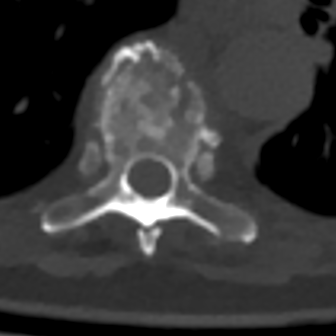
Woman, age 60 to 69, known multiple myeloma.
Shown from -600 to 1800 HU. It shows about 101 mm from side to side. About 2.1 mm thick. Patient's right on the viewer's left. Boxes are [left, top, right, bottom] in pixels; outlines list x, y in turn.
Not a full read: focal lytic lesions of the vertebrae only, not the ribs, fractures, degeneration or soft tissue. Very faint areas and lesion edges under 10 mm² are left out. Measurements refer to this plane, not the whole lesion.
Axial CT slice, enlarged on the vertebra, virtual monoenergetic reconstruction at 40 keV; low-dose technique without contrast.
The slice lies in the thoracic spine.
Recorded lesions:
6 x 4 mm focal osteolytic lesion, at [114, 139, 129, 157]. 16 x 7 mm focal osteolytic lesion, in 2 parts (size of the first), outline [167, 70, 176, 78, 183, 79, 190, 93, 190, 102, 184, 108, 182, 119, 172, 118, 172, 109, 181, 99, 181, 89, 176, 84, 166, 86] and [141, 53, 161, 71].
In all, two focal osteolytic lesions on this image. Largest: 16 x 7 mm.